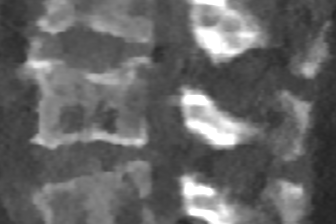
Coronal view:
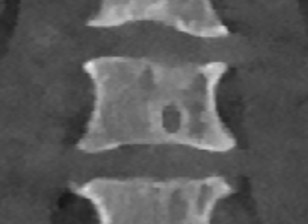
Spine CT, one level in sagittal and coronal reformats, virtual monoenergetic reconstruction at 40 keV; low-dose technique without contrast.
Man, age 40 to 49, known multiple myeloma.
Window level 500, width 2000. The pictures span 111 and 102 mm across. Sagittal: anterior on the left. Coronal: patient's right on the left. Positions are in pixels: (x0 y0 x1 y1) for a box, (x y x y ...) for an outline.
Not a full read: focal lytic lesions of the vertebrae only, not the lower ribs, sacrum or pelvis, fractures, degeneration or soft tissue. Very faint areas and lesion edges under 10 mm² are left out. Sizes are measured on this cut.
The pictures show the lumbar spine.
The pictures are centered on L4. Neighbors in view: L3 and L5.
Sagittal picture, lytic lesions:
Focal osteolytic lesion, partly visible, at (75 0 101 12).
Focal osteolytic lesion, 20 by 13 mm, at (60 95 118 133).
Focal osteolytic lesion, 9 by 5 mm, at (134 63 153 87).
Focal osteolytic lesion, partly visible, outline (63 192 79 200 78 209 88 213 85 223 75 223 80 216 80 211 73 206 69 206 65 214 55 213 51 202).
Focal osteolytic lesion, partly visible, at (111 174 144 223).
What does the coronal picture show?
- Focal osteolytic lesion, 6 by 3 mm, at (143 70 153 88).
- Focal osteolytic lesion, 9 by 6 mm, at (162 105 179 132).
- Focal osteolytic lesion, 20 by 8 mm, at (183 74 206 135).
- Focal osteolytic lesion, 8 by 4 mm, seen as 2 separate areas, of which the first was measured, (198 185 212 207) and (171 190 185 208).
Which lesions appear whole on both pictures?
The lesion at (60 95 118 133) (sagittal) is the one at (162 105 179 132) (coronal): 19 mm front to back, 6 mm side to side, 13 mm tall.